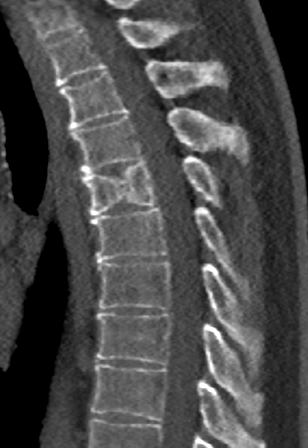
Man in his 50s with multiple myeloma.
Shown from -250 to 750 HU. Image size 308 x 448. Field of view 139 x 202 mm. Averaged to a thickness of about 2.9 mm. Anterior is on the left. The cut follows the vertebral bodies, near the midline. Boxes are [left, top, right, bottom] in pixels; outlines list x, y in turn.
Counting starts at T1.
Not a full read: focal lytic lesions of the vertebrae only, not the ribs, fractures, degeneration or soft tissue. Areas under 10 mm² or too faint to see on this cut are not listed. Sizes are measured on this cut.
Sagittal CT reformat of the spine, conventional image; low-dose, no contrast.
Levels shown: T1 to T10.
Spine lesions on this image:
Lytic lesion, 8 mm, at [97, 187, 105, 204]. 5 mm lytic lesion, at [126, 288, 137, 293]. 6 mm lytic lesion, at [154, 374, 163, 387].
Summary: three lytic lesions. The largest measures 8 mm.